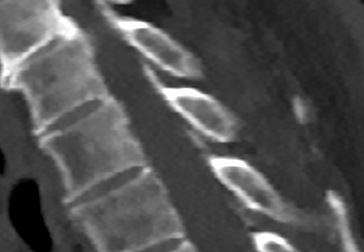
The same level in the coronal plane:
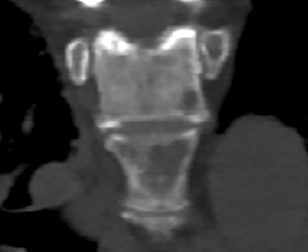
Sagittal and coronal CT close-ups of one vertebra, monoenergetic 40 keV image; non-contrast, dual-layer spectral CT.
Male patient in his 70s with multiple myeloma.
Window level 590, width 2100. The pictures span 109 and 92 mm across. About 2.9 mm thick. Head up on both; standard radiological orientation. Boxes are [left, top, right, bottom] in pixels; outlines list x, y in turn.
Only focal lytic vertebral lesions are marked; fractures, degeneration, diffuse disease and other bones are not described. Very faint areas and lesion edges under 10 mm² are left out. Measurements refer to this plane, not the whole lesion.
Region: thoracic spine.
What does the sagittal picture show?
[{"label": "focal lytic lesion", "size": "0.6 x 0.4 cm", "location": "[42, 66, 54, 85]"},
{"label": "focal lytic lesion", "size": "1.2 x 0.8 cm", "location": "[56, 134, 84, 175]"},
{"label": "focal lytic lesion", "size": "partly shown", "location": "[107, 236, 125, 251]"},
{"label": "focal lytic lesion", "size": "0.6 x 0.3 cm", "location": "[130, 216, 148, 227]"}]
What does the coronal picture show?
[{"label": "focal lytic lesion", "size": "0.5 x 0.4 cm", "location": "[183, 91, 195, 107]"},
{"label": "focal lytic lesion", "size": "1.4 x 1.1 cm", "location": "[147, 140, 185, 182]"}]
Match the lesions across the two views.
Sagittal [42, 66, 54, 85] matches coronal [183, 91, 195, 107]; AP 4 mm, transverse 4 mm, craniocaudal 6 mm.
The lesion at [56, 134, 84, 175] (sagittal) is the one at [147, 140, 185, 182] (coronal): 8 mm front to back, 12 mm side to side, 13 mm tall.